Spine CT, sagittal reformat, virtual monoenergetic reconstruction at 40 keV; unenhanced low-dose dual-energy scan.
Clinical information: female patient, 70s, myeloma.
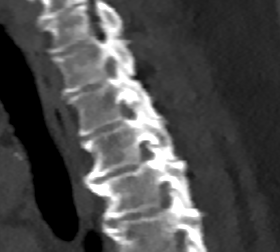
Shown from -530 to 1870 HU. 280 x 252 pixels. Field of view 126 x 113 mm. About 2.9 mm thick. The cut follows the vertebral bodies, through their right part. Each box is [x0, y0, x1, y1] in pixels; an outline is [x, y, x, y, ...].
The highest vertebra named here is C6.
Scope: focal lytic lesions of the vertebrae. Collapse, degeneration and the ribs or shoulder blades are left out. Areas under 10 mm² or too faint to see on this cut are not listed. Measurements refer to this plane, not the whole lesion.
The image shows C6 to T5.
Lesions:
| Finding | Size | Location |
|---|---|---|
| lytic lesion | partly visible | [55, 0, 62, 7] |
| lytic lesion | 10 x 5 mm | [102, 134, 117, 153] |
| lytic lesion | 4 x 3 mm | [128, 231, 134, 238] |